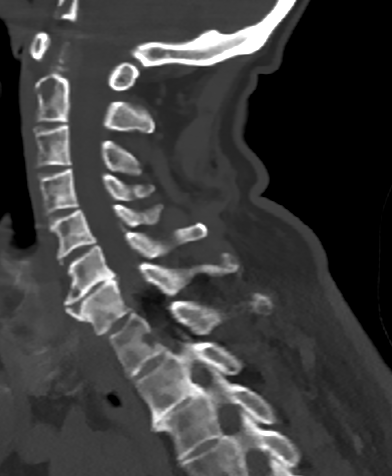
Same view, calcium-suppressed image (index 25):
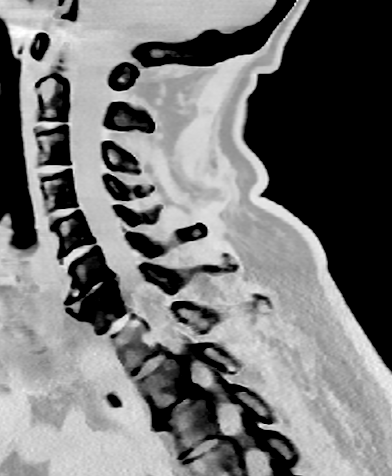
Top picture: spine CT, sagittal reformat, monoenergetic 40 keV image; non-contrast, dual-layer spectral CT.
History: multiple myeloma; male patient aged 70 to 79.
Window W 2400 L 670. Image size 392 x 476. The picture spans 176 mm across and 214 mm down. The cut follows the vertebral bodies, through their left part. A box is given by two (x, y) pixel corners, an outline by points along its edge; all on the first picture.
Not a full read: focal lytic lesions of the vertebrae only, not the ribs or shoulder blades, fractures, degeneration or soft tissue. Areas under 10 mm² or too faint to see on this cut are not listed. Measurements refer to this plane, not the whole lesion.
Vertebrae in view: C1 to T5.
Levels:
C1: (31, 32)-(138, 90)
C2: (35, 73)-(154, 132)
C3: (35, 125)-(141, 174)
C4: (40, 169)-(154, 214)
C5: (51, 205)-(160, 258)
C6: (65, 223)-(206, 304)
C7: (66, 260)-(236, 334)
T1: (109, 296)-(270, 376)
T2: (137, 342)-(241, 424)
T3: (154, 376)-(273, 458)
T4: (181, 415)-(299, 475)
T5: (271, 460)-(295, 475)
Spine lesions on this image:
| Label | Size on this cut | Position |
|---|---|---|
| focal lytic lesion | 1.1 x 0.6 cm | (40, 78)-(54, 100) |
| focal lytic lesion | 0.5 x 0.3 cm | (61, 223)-(67, 234) |
| focal lytic lesion | 0.5 x 0.3 cm | (77, 265)-(84, 276) |
| focal lytic lesion | 0.7 x 0.4 cm | (142, 333)-(154, 347) |
| focal lytic lesion | 1.0 x 0.5 cm | (179, 412)-(191, 430) |
| focal lytic lesion | 0.6 x 0.4 cm | (192, 460)-(205, 471) |